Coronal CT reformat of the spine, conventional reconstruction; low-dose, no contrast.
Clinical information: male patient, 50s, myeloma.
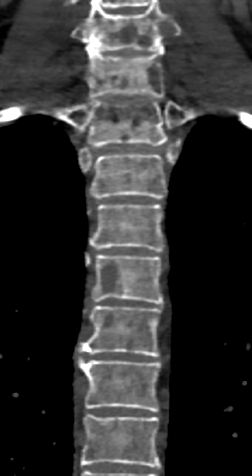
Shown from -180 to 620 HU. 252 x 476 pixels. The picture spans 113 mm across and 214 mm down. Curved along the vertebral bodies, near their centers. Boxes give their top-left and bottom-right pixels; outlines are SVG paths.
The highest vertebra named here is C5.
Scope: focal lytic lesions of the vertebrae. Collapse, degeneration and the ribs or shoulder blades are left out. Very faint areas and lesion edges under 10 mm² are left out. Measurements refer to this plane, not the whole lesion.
Levels shown: C5 to T8.
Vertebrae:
C5: x1=70 y1=0 x2=151 y2=6
C6: x1=72 y1=0 x2=180 y2=50
C7: x1=85 y1=44 x2=164 y2=96
T1: x1=87 y1=100 x2=166 y2=146
T2: x1=90 y1=154 x2=166 y2=197
T3: x1=89 y1=205 x2=164 y2=250
T4: x1=92 y1=255 x2=162 y2=302
T5: x1=81 y1=306 x2=160 y2=356
T6: x1=80 y1=361 x2=160 y2=410
T7: x1=81 y1=416 x2=158 y2=465
T8: x1=81 y1=472 x2=156 y2=475
Spine lesions on this image:
[{"label": "lytic lesion", "size": "20 mm", "location": "outline M127 25H134L136 27L137 35H148L151 37V44L141 45L135 36L127 43L120 41L118 38L110 37V33L117 32Z", "density": "attenuation near 50 HU"},
{"label": "lytic lesion", "size": "6 mm", "location": "x1=93 y1=76 x2=105 y2=84"},
{"label": "lytic lesion", "size": "13 mm", "location": "x1=146 y1=65 x2=160 y2=92", "density": "attenuation near 30 HU"},
{"label": "lytic lesion", "size": "5 mm", "location": "x1=109 y1=112 x2=118 y2=122"},
{"label": "lytic lesion", "size": "6 mm", "location": "seen as 2 separate areas, of which the first was measured, x1=132 y1=116 x2=141 y2=128 and x1=142 y1=107 x2=152 y2=115"},
{"label": "lytic lesion", "size": "5 mm", "location": "x1=99 y1=182 x2=107 y2=191"},
{"label": "lytic lesion", "size": "6 mm", "location": "x1=148 y1=179 x2=157 y2=190"},
{"label": "lytic lesion", "size": "8 mm", "location": "x1=96 y1=229 x2=112 y2=243"},
{"label": "lytic lesion", "size": "13 mm", "location": "x1=100 y1=265 x2=117 y2=292", "density": "attenuation near 60 HU"},
{"label": "lytic lesion", "size": "6 mm", "location": "x1=104 y1=315 x2=112 y2=325"},
{"label": "lytic lesion", "size": "6 mm", "location": "x1=126 y1=338 x2=133 y2=350"},
{"label": "lytic lesion", "size": "14 mm", "location": "x1=139 y1=320 x2=151 y2=350", "density": "attenuation near 110 HU"},
{"label": "lytic lesion", "size": "6 mm", "location": "x1=141 y1=383 x2=146 y2=395"},
{"label": "lytic lesion", "size": "8 mm", "location": "x1=87 y1=442 x2=99 y2=459"}]